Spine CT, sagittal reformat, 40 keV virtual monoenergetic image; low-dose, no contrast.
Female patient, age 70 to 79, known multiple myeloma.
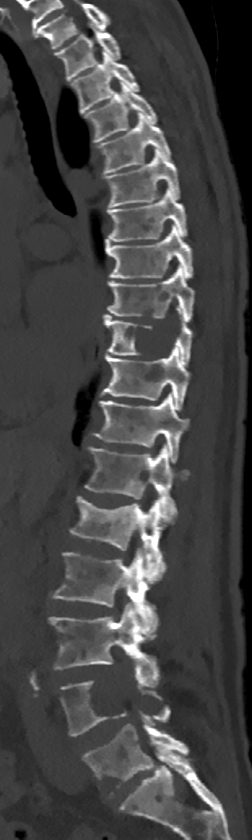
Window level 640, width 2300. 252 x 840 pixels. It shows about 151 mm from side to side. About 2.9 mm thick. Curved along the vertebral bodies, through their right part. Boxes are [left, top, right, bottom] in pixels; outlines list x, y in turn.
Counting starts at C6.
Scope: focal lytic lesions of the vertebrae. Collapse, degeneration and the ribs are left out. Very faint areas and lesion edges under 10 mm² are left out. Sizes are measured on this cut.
The image shows C6 to L5.
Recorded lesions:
5 x 3 mm lytic lesion, at [31, 1, 38, 6]. Lytic lesion, 11 x 6 mm, at [66, 48, 83, 60]. Lytic lesion, 7 x 3 mm, at [82, 92, 88, 102]. 6 x 5 mm lytic lesion, at [104, 122, 113, 130]. 6 x 4 mm lytic lesion, at [121, 154, 130, 160]. Lytic lesion, 6 x 4 mm, at [142, 223, 151, 231]. Lytic lesion, 8 x 3 mm, at [124, 288, 129, 300]. 9 x 4 mm lytic lesion, at [135, 295, 147, 305]. Lytic lesion, 6 x 3 mm, at [144, 311, 152, 315]. Lytic lesion, 7 x 5 mm, at [158, 291, 168, 300]. 33 x 18 mm lytic lesion, in 2 parts (size of the first), outline [153, 325, 179, 325, 180, 332, 172, 345, 157, 344, 148, 354, 142, 354, 136, 349, 135, 340, 128, 339, 126, 336, 127, 330, 129, 327, 141, 327, 151, 330] and [114, 345, 121, 351]. 4 x 3 mm lytic lesion, at [133, 379, 138, 385]. 12 x 9 mm lytic lesion, at [145, 365, 162, 381]. Lytic lesion, 4 x 3 mm, at [113, 409, 119, 414]. 5 x 4 mm lytic lesion, at [98, 473, 104, 479]. 5 x 3 mm lytic lesion, at [140, 470, 148, 475]. 11 x 6 mm lytic lesion, at [60, 688, 77, 698]. Lytic lesion, 24 x 15 mm, outline [95, 683, 104, 685, 105, 689, 103, 693, 106, 696, 108, 703, 120, 709, 121, 712, 119, 714, 97, 715, 94, 712, 89, 690]. Lytic lesion, 8 x 6 mm, at [101, 775, 113, 785]. 7 x 5 mm lytic lesion, at [117, 750, 127, 758].
In all, 20 lytic lesions on this image. Largest: 33 x 18 mm.